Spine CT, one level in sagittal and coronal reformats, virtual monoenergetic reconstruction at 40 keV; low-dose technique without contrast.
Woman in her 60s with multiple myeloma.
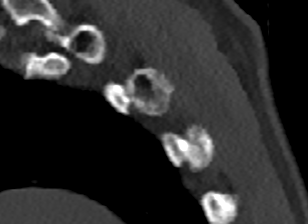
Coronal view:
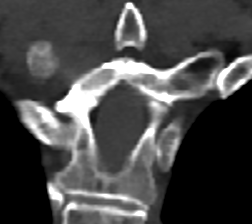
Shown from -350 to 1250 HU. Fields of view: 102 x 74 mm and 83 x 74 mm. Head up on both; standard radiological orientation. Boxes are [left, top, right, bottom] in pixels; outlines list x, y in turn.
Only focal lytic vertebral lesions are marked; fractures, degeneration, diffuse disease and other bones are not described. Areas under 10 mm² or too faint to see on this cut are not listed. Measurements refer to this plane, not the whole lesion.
Region: thoracic spine.
The pictures are centered on T3. Neighbors in view: T1, T2, T4 and T5.
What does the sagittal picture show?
[{"label": "focal osteolytic lesion", "size": "6 x 4 mm", "location": "[77, 33, 91, 50]"},
{"label": "focal osteolytic lesion", "size": "5 x 3 mm", "location": "[137, 76, 148, 88]"}]
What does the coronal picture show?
[{"label": "focal osteolytic lesion", "size": "7 x 4 mm", "location": "[190, 59, 211, 71]"}]
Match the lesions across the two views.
Sagittal [137, 76, 148, 88] matches coronal [190, 59, 211, 71].